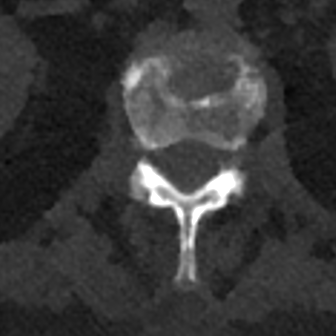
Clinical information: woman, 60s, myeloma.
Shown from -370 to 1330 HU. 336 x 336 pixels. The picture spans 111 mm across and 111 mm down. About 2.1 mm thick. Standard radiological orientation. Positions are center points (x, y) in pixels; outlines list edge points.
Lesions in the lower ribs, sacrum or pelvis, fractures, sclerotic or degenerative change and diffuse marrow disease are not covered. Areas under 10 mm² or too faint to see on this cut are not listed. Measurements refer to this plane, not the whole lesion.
Axial CT slice, enlarged on the vertebra, 40 keV virtual monoenergetic image; unenhanced low-dose dual-energy scan.
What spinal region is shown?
Lumbar spine.
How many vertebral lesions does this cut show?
No lytic lesion is recorded on this cut.